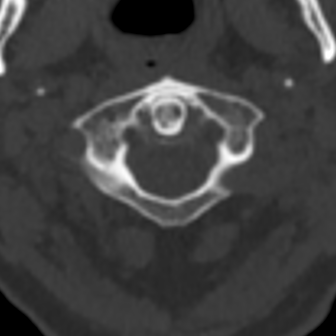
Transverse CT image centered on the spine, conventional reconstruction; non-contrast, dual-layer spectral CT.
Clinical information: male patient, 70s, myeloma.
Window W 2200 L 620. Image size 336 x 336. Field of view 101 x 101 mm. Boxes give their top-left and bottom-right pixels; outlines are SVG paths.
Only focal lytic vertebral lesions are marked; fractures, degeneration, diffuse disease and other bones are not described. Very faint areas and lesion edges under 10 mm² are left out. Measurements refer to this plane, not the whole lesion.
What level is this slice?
The slice cuts parts of C1 and C2.
Vertebra: x1=70 y1=76 x2=264 y2=225.
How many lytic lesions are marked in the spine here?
No lytic lesion was outlined on this cut.